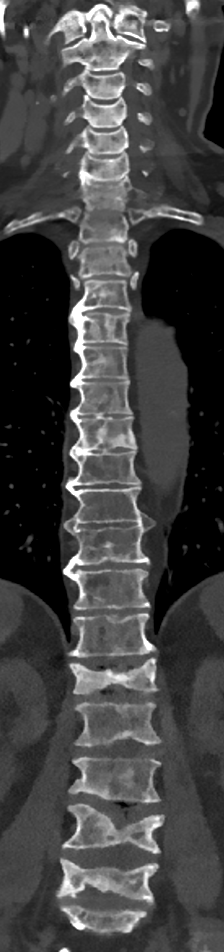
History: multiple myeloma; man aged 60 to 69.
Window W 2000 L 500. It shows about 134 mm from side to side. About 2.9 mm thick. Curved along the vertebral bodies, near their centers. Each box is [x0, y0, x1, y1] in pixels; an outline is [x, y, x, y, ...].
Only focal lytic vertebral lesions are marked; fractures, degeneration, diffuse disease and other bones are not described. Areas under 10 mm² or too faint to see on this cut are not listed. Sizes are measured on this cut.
Spine CT, coronal reformat, monoenergetic 40 keV image; low-dose, no contrast.
Vertebrae in view: C1 to L5.
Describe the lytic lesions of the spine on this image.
- Lytic lesion, 8 x 6 mm, seen as 2 separate areas, of which the first was measured, [93, 41, 106, 52] and [84, 50, 92, 57].
- Lytic lesion, 7 x 5 mm, at [86, 163, 95, 171].
- Lytic lesion, 6 x 5 mm, at [83, 229, 90, 238].
- Lytic lesion, 5 x 3 mm, at [109, 218, 116, 222].
- Lytic lesion, 9 x 4 mm, at [85, 298, 98, 304].
- Lytic lesion, 7 x 3 mm, at [119, 293, 124, 304].
- Lytic lesion, 5 x 3 mm, at [85, 322, 90, 330].
- Lytic lesion, 8 x 4 mm, at [100, 324, 106, 337].
- Lytic lesion, 12 x 5 mm, at [114, 319, 121, 337].
- Lytic lesion, 6 x 3 mm, at [117, 362, 122, 371].
- Lytic lesion, 5 x 3 mm, at [98, 404, 103, 410].
- Lytic lesion, 8 x 4 mm, at [90, 423, 97, 434].
- Lytic lesion, 16 x 13 mm, seen as 4 separate areas, of which the first was measured, [82, 458, 103, 481], [121, 458, 129, 474], [111, 470, 118, 476] and [103, 456, 110, 462].
- Lytic lesion, 28 x 17 mm, outline [103, 492, 124, 494, 128, 499, 128, 505, 131, 508, 129, 513, 126, 516, 119, 515, 115, 518, 106, 514, 105, 518, 101, 519, 99, 516, 101, 511, 99, 508, 101, 504, 93, 503, 87, 505, 85, 501, 88, 498, 93, 497, 94, 493, 98, 494].
- Lytic lesion, 18 x 9 mm, at [94, 530, 120, 546].
- Lytic lesion, 26 x 16 mm, seen as 2 separate areas, of which the first was measured, outline [111, 760, 113, 762, 116, 760, 118, 763, 116, 767, 118, 770, 117, 793, 113, 793, 111, 789, 112, 773, 110, 770, 108, 772, 106, 772, 105, 770, 103, 772, 103, 777, 103, 775, 100, 772, 98, 776, 98, 772, 96, 770, 93, 775, 91, 773, 91, 768, 88, 768, 90, 765, 90, 761, 100, 761, 101, 763, 103, 762, 105, 766, 106, 763] and [130, 760, 151, 790].
- Lytic lesion, 22 x 11 mm, outline [89, 815, 98, 818, 98, 820, 92, 824, 93, 829, 97, 828, 97, 833, 95, 832, 93, 836, 92, 833, 90, 834, 90, 843, 72, 843, 77, 838, 80, 837, 80, 830].
- Lytic lesion, 7 x 4 mm, at [132, 832, 143, 838].
- Lytic lesion, 7 x 6 mm, at [114, 872, 123, 883].